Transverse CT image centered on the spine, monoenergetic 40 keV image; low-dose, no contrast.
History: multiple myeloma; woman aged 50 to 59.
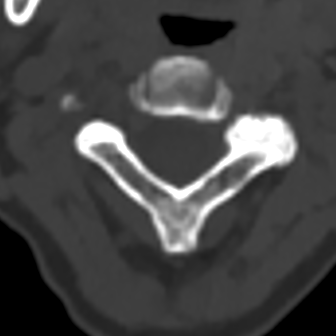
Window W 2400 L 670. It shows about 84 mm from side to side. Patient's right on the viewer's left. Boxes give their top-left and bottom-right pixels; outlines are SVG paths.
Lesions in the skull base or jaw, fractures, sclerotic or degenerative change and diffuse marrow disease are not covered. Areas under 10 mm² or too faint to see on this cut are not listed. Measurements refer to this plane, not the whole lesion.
The slice cuts parts of C2 and C3.
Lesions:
No focal lytic lesion is marked on this image.